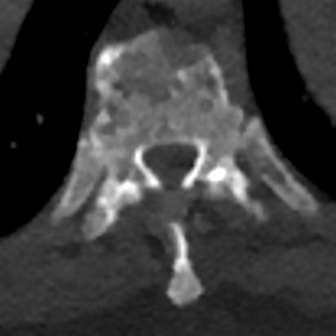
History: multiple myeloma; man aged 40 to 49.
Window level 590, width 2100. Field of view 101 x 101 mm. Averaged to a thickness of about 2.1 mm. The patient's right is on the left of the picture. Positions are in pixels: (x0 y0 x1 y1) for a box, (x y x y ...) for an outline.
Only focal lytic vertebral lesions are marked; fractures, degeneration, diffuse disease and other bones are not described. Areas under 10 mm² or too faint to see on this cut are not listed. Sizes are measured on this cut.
Spine CT, axial close-up, virtual monoenergetic reconstruction at 40 keV; low-dose, no contrast.
Region: thoracic spine.
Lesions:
10 mm focal osteolytic lesion, outline (107 103 128 114 128 123 117 125 110 134 104 134 100 130 101 126 111 121 106 109). 20 mm focal osteolytic lesion, outline (136 51 140 51 147 58 145 69 154 71 159 79 180 81 179 88 172 82 167 85 169 98 151 105 148 97 137 89 133 89 131 94 124 98 122 91 113 87 122 75 123 55). 15 mm focal osteolytic lesion, at (158 32 203 69). Focal osteolytic lesion, 7 mm, at (194 71 216 88).
Total: four focal osteolytic lesions. The largest measures 20 mm.